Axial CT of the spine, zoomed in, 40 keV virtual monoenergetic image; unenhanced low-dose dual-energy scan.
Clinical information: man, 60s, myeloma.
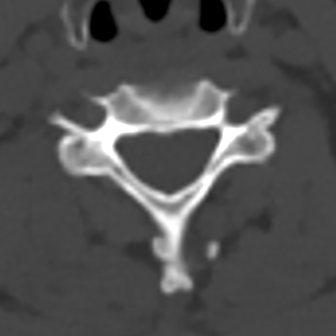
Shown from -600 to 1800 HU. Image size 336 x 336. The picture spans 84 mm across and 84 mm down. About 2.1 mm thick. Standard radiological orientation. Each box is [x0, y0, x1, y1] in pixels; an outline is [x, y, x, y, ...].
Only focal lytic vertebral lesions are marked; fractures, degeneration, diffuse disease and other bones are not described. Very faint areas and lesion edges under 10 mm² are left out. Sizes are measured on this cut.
The slice lies in the cervical spine.
Spine lesions on this image:
No lytic lesion is recorded on this cut.